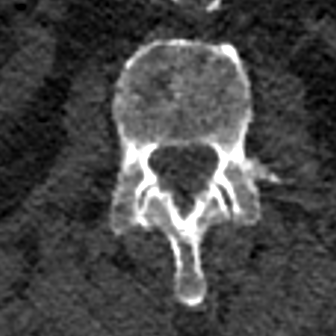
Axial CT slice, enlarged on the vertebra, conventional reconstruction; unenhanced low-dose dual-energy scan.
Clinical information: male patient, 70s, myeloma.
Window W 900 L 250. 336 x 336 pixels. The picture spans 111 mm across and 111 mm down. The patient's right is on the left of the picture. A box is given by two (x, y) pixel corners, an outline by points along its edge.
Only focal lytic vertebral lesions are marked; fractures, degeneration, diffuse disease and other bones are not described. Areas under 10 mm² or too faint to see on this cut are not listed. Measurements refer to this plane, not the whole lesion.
Lumbar spine.
Levels in the slice: L1 and L2.
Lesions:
[{"label": "lytic lesion", "size": "12 x 8 mm", "location": "outline (155, 75) (166, 75) (170, 79) (167, 85) (170, 96) (166, 97) (163, 92) (155, 92) (153, 94) (155, 99) (147, 102) (136, 91) (136, 88) (143, 93) (146, 92) (151, 78)"}]